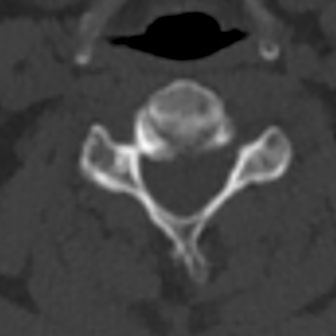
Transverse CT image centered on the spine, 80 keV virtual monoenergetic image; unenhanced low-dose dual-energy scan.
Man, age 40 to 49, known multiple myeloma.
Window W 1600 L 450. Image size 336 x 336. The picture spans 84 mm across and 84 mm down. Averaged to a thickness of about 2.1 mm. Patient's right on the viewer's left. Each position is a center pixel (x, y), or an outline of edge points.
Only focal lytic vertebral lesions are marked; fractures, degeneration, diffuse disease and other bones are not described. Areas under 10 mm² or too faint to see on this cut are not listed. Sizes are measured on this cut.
Region: cervical spine.
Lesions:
No lytic lesion is recorded on this cut.